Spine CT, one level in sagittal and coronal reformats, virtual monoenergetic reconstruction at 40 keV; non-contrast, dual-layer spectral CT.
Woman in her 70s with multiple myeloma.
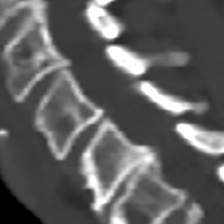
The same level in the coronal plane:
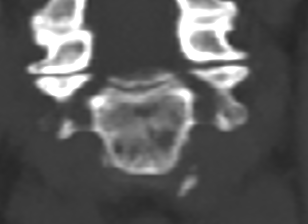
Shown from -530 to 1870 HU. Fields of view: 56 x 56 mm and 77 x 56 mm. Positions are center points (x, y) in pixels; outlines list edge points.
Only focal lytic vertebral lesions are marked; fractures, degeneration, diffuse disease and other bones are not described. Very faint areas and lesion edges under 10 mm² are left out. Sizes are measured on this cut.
The pictures show the cervical spine.
Centered on C4. Neighbors in view: C2, C3, C5 and C6.
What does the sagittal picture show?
[{"label": "osteolytic lesion", "size": "0.6 x 0.5 cm", "location": "outline (57, 117) (68, 117) (73, 122) (67, 134) (62, 135) (52, 129) (52, 121)"},
{"label": "osteolytic lesion", "size": "partly visible", "location": "outline (129, 202) (140, 207) (148, 217) (148, 223) (129, 222) (126, 217)"}]
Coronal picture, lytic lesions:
[{"label": "osteolytic lesion", "size": "0.6 x 0.5 cm", "location": "outline (154, 131) (175, 132) (167, 149) (160, 148) (150, 136)"}]
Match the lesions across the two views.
Sagittal center (62, 126) matches coronal center (162, 140).